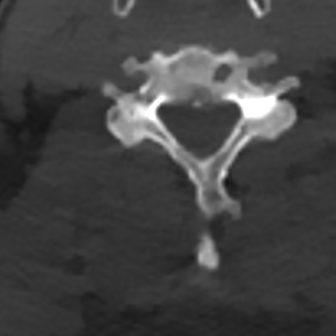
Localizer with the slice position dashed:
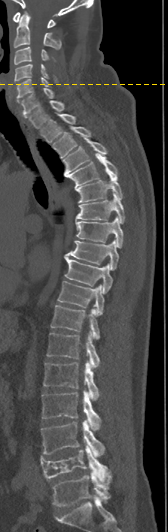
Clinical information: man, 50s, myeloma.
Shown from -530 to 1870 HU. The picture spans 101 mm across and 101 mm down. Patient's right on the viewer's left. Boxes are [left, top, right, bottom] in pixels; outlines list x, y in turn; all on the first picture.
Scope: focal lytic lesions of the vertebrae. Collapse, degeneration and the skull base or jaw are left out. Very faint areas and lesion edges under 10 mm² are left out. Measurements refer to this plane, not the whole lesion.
First image: axial CT of the spine, zoomed in, monoenergetic 40 keV image; low-dose technique without contrast.
The slice cuts parts of C5 and C6.
The vertebra's cross-section is at [101, 44, 298, 216].
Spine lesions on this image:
6 by 4 mm focal lytic lesion, at [213, 64, 230, 81].
In all, one focal lytic lesion on this image.